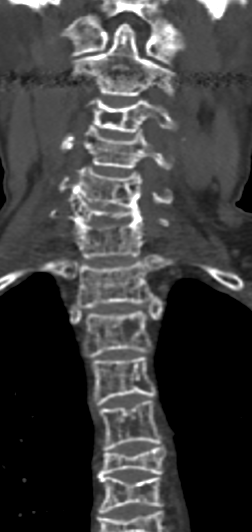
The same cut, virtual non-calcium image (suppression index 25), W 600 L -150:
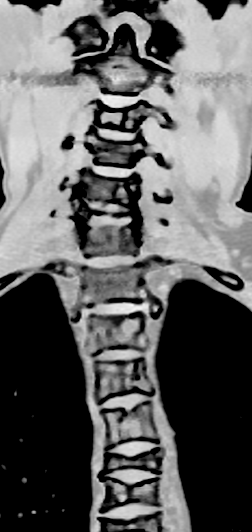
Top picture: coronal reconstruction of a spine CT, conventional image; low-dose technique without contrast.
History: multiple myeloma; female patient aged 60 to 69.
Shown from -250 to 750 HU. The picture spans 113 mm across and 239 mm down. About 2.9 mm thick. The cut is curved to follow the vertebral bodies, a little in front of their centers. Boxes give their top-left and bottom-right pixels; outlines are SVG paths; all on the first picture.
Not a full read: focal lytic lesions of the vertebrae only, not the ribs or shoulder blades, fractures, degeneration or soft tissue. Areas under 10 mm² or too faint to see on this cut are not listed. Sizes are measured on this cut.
Vertebrae in view: C1 to T7.
Vertebrae:
C1: x1=64 y1=14 x2=183 y2=63
C2: x1=73 y1=24 x2=174 y2=95
C3: x1=88 y1=99 x2=174 y2=132
C4: x1=62 y1=127 x2=169 y2=168
C5: x1=58 y1=167 x2=141 y2=205
C6: x1=49 y1=190 x2=172 y2=224
C7: x1=74 y1=218 x2=144 y2=258
T1: x1=77 y1=262 x2=150 y2=307
T2: x1=84 y1=311 x2=150 y2=356
T3: x1=92 y1=358 x2=154 y2=404
T4: x1=99 y1=401 x2=161 y2=448
T5: x1=99 y1=448 x2=165 y2=476
T6: x1=99 y1=477 x2=161 y2=512
T7: x1=97 y1=511 x2=167 y2=531
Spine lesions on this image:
| Label | Size on this cut | Position |
|---|---|---|
| osteolytic lesion | 16 by 10 mm | outline M115 57L121 60L126 58L130 64L138 65L141 71L130 75L121 74L115 79H112L108 74V62L113 61Z |
| osteolytic lesion | 9 by 4 mm | x1=101 y1=113 x2=120 y2=122 |
| osteolytic lesion | 8 by 4 mm | x1=125 y1=112 x2=133 y2=127 |
| osteolytic lesion | 7 by 4 mm | x1=117 y1=188 x2=126 y2=202 |
| osteolytic lesion | 11 by 7 mm | seen as 2 separate areas, of which the first was measured, x1=101 y1=228 x2=120 y2=250 and x1=89 y1=229 x2=103 y2=241 |
| osteolytic lesion | 7 by 3 mm | x1=110 y1=288 x2=123 y2=296 |
| osteolytic lesion | 12 by 6 mm | x1=88 y1=327 x2=105 y2=351 |
| osteolytic lesion | 13 by 8 mm | x1=113 y1=320 x2=139 y2=340 |
| osteolytic lesion | 12 by 6 mm | seen as 2 separate areas, of which the first was measured, x1=125 y1=376 x2=150 y2=389 and x1=101 y1=379 x2=108 y2=396 |
| osteolytic lesion | 22 by 14 mm | outline M145 406L148 407V420L150 422L152 435L145 428H141L140 434L135 436L130 435L128 431L123 433L120 429L117 432L116 440L110 429V422L107 415L114 414L115 420L119 422H123L125 417H130L132 419H137L141 423L143 408Z |
| osteolytic lesion | 6 by 4 mm | seen as 2 separate areas, of which the first was measured, x1=139 y1=485 x2=152 y2=493 and x1=114 y1=484 x2=124 y2=491 |